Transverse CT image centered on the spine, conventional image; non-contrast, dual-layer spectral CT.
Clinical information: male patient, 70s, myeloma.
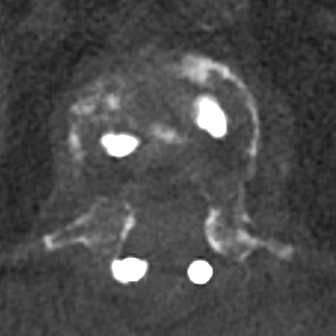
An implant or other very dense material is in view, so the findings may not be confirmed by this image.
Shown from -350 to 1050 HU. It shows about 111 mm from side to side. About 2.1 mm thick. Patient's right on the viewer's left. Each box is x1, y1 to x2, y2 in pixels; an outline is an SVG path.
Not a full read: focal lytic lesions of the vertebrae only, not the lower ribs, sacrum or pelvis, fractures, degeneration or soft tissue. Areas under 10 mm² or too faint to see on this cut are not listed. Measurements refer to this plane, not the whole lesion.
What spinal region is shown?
The slice lies in the lumbar spine.
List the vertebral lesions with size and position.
No lytic lesion was outlined on this cut.